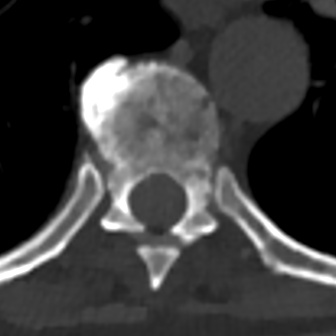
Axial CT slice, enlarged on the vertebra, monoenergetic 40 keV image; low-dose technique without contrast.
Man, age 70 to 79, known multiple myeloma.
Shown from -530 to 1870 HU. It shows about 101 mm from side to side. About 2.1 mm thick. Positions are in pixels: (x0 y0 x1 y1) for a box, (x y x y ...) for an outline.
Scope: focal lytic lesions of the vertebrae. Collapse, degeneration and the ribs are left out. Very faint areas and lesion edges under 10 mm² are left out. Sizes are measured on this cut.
Region: thoracic spine.
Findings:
No focal lytic lesion is marked on this image.